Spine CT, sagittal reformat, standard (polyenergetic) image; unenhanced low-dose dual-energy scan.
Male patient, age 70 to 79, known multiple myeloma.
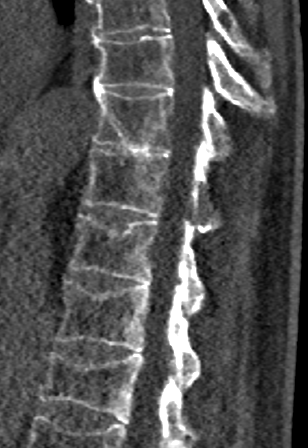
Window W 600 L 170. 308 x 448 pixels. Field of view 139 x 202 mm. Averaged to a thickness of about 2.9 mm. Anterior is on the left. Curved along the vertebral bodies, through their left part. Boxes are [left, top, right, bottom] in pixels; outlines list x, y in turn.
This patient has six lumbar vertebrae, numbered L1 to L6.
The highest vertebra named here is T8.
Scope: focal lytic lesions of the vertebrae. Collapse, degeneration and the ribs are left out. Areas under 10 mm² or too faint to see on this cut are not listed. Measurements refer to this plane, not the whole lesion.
Levels shown: T8 to L3.
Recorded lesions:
| Finding | Size | Location |
|---|---|---|
| lytic lesion | partly visible | outline [123, 0, 126, 0, 130, 4, 132, 15, 120, 19, 117, 23, 110, 12, 106, 10, 107, 7, 103, 4, 110, 2, 119, 11, 121, 9, 120, 3] |
| lytic lesion | 0.9 x 0.4 cm | [133, 56, 142, 75] |
| lytic lesion | 1.5 x 0.9 cm | outline [121, 101, 126, 102, 126, 106, 130, 113, 141, 115, 141, 120, 132, 120, 130, 122, 134, 132, 129, 130, 121, 120, 116, 118, 116, 115, 121, 111] |
| lytic lesion | 1.5 x 1.1 cm | [99, 178, 130, 201] |
| lytic lesion | 1.5 x 1.0 cm | [88, 228, 114, 251] |
| lytic lesion | 0.7 x 0.5 cm | seen as 2 separate areas, of which the first was measured, [50, 385, 64, 395] and [53, 371, 65, 380] |